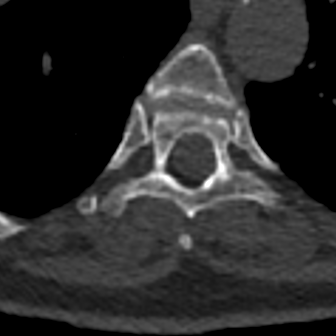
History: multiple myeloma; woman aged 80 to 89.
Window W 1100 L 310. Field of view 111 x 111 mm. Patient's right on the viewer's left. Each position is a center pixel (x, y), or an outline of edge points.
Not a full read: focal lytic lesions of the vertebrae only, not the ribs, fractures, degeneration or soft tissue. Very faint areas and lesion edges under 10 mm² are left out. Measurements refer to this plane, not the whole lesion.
Spine CT, axial close-up, standard (polyenergetic) image; low-dose, no contrast.
Region: thoracic spine.
Levels in the slice: T5 and T6.
Findings:
No lytic lesion was outlined on this cut.